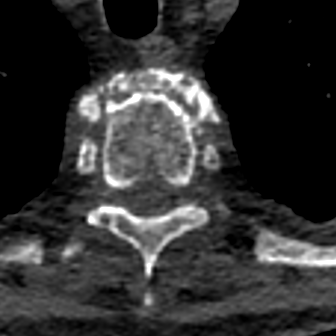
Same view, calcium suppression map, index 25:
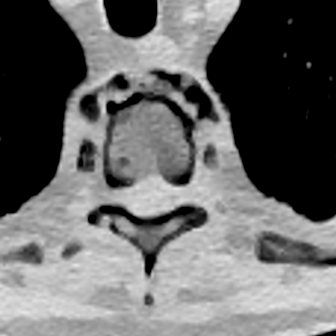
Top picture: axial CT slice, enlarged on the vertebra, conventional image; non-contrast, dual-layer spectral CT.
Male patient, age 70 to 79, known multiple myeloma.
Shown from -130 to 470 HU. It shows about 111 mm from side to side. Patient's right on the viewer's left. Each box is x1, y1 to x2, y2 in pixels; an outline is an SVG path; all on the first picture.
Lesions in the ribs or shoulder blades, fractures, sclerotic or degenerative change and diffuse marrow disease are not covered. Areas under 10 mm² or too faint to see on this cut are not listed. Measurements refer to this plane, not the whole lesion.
Region: thoracic spine.
Levels in the slice: T2 and T3.
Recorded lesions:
No focal lytic lesion is marked on this image.